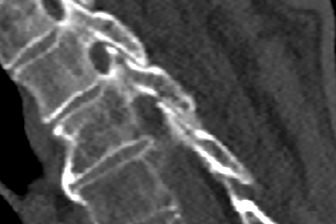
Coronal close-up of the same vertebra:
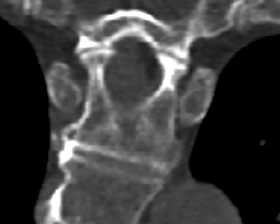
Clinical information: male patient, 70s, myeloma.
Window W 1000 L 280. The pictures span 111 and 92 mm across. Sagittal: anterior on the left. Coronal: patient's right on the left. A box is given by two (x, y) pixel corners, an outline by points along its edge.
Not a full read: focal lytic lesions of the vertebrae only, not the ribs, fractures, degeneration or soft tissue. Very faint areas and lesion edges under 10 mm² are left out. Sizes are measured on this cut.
Two enlarged CT reformats of a vertebra, sagittal then coronal, conventional image; non-contrast, dual-layer spectral CT.
The pictures show the thoracic spine.
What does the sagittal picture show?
Partly shown osteolytic lesion, at (0, 16)-(10, 30).
8 mm osteolytic lesion, at (109, 101)-(126, 123).
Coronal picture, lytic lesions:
- 10 mm osteolytic lesion, outline (98, 101) (105, 107) (102, 122) (95, 123) (92, 128) (86, 128) (85, 123) (91, 113) (97, 109).
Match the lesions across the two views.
Sagittal (109, 101)-(126, 123) matches coronal (85, 101)-(105, 128); AP 6 mm, transverse 7 mm, craniocaudal 9 mm.